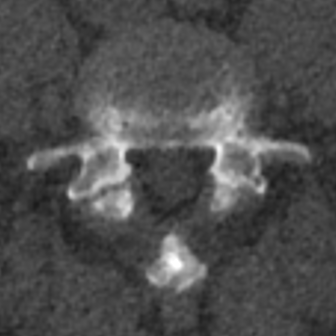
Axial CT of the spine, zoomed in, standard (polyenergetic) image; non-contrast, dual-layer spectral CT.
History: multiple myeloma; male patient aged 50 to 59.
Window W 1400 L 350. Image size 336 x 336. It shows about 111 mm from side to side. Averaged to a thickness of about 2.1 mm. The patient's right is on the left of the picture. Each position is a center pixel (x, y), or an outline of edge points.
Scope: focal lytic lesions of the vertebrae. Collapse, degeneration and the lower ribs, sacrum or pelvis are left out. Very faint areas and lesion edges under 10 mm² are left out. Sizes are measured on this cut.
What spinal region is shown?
Lumbar spine.
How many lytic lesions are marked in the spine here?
No lytic lesion is recorded on this cut.